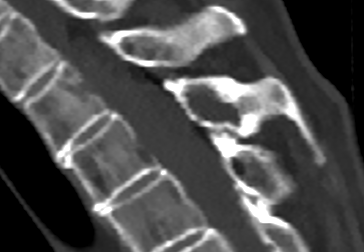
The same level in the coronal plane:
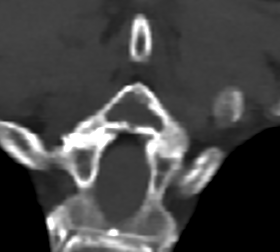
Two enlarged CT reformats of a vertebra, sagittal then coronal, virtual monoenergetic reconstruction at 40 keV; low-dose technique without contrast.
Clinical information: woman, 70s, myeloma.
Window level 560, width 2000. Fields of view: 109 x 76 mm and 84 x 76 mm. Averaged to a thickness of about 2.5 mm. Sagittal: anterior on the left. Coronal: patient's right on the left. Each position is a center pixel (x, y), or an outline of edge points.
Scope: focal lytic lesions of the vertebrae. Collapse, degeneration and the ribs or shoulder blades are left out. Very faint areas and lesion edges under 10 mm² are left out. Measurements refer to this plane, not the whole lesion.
Region: thoracic spine.
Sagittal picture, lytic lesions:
- 6 x 5 mm focal lytic lesion, in 2 parts (size of the first), center (60, 133) and center (42, 105).
- 8 x 4 mm focal lytic lesion, at center (76, 93).
- 13 x 4 mm focal lytic lesion, outline (84, 155) (90, 156) (97, 164) (105, 184) (105, 193) (83, 169) (81, 159).
- 17 x 8 mm focal lytic lesion, at center (212, 107).
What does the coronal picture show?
17 x 8 mm focal lytic lesion, outline (130, 96) (144, 104) (158, 118) (161, 126) (157, 128) (144, 123) (110, 120) (107, 113) (114, 105).
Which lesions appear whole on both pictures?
The lesion at center (212, 107) (sagittal) is the one at center (134, 112) (coronal).